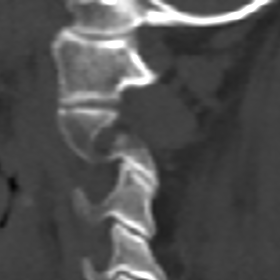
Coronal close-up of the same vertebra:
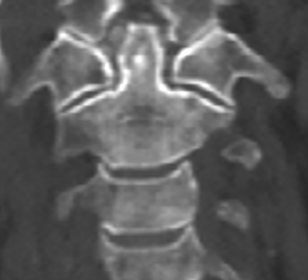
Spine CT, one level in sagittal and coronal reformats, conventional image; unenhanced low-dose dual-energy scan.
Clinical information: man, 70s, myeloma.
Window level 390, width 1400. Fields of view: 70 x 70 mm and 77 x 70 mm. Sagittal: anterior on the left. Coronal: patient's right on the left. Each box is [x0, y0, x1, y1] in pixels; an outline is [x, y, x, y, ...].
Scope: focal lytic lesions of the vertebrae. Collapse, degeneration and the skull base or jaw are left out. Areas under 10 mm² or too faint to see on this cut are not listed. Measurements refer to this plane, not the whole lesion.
Cervical spine.
The pictures are centered on C2. Neighbors in view: C1, C3 and C4.
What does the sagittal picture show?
[{"label": "focal osteolytic lesion", "size": "8 mm", "location": "[65, 120, 90, 148]"}]
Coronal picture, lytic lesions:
[{"label": "focal osteolytic lesion", "size": "7 mm", "location": "[62, 123, 88, 148]"}]
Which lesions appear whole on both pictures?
The lesion at [65, 120, 90, 148] (sagittal) is the one at [62, 123, 88, 148] (coronal): 6 mm front to back, 7 mm side to side, 7 mm tall.